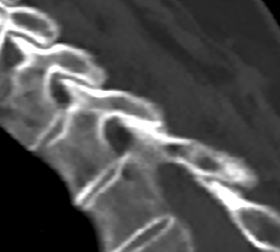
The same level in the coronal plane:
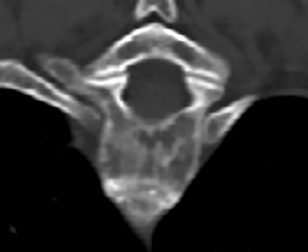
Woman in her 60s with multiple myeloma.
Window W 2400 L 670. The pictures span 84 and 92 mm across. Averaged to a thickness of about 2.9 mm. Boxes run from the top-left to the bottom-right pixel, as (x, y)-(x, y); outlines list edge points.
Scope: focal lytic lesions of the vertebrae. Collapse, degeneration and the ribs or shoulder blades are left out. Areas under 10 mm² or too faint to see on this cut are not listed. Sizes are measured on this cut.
Sagittal and coronal CT close-ups of one vertebra, virtual monoenergetic reconstruction at 40 keV; low-dose technique without contrast.
Region: cervical and thoracic spine.
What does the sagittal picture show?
10 by 6 mm focal lytic lesion, outline (75, 153) (80, 153) (89, 160) (95, 169) (80, 186) (76, 184) (76, 171) (82, 164).
5 by 3 mm focal lytic lesion, at (200, 157)-(215, 168).
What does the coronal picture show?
10 by 4 mm focal lytic lesion, at (105, 145)-(120, 177).
12 by 6 mm focal lytic lesion, at (140, 131)-(179, 151).
10 by 6 mm focal lytic lesion, outline (188, 152) (191, 154) (191, 160) (184, 169) (184, 181) (180, 182) (173, 177) (175, 168) (172, 161) (178, 158) (185, 164) (185, 155).
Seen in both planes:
The lesion at (74, 153)-(95, 186) (sagittal) is the one at (105, 145)-(120, 177) (coronal).